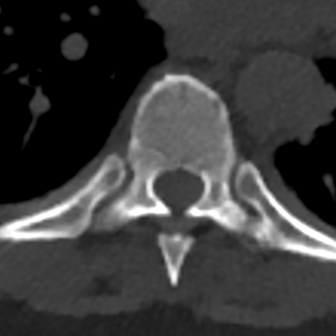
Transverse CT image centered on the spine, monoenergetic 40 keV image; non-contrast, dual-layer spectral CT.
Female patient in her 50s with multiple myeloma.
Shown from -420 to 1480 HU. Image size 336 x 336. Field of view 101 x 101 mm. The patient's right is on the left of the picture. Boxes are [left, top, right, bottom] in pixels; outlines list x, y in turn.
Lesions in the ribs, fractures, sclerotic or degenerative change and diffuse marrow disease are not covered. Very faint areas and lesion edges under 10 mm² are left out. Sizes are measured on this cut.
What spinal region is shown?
Region: thoracic spine.
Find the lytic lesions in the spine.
No focal lytic lesion is marked on this image.